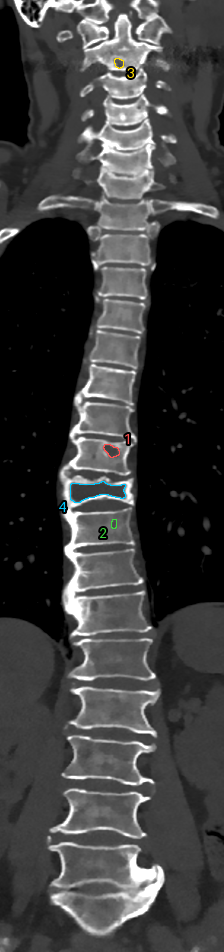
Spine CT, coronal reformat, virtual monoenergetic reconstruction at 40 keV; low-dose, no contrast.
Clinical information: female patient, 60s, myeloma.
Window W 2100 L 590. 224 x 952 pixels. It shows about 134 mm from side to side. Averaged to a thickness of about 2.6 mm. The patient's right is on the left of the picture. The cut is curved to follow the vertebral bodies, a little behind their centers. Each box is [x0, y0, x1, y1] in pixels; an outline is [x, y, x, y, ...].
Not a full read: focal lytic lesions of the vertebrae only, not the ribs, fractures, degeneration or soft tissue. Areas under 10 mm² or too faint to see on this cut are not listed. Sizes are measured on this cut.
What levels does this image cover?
Levels shown: C1 to L5.
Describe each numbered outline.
1. 10 x 6 mm lytic lesion, at [104, 445, 118, 456].
2. 5 x 2 mm lytic lesion, at [112, 520, 115, 527].
3. 6 x 4 mm lytic lesion, at [115, 59, 122, 67].
4. 33 x 11 mm lytic lesion, at [71, 482, 124, 501].